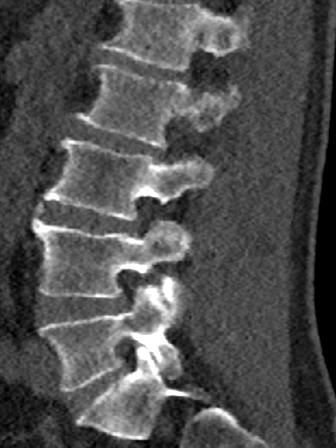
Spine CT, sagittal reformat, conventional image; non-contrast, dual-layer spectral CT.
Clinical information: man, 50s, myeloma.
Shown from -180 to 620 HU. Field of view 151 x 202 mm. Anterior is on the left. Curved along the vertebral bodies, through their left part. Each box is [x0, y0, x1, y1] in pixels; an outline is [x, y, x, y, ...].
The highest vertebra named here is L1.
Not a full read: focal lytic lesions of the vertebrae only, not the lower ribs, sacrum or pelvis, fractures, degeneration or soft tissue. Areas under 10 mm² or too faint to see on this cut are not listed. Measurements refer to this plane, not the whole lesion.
Levels shown: L1 to L5.
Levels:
L1: [100, 0, 247, 70]
L2: [79, 65, 238, 147]
L3: [44, 140, 212, 220]
L4: [33, 218, 190, 315]
L5: [38, 285, 182, 391]
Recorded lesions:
Focal lytic lesion, 12 x 9 mm, outline [95, 153, 98, 156, 112, 161, 112, 170, 105, 171, 102, 178, 100, 177, 98, 166, 92, 163, 89, 158].